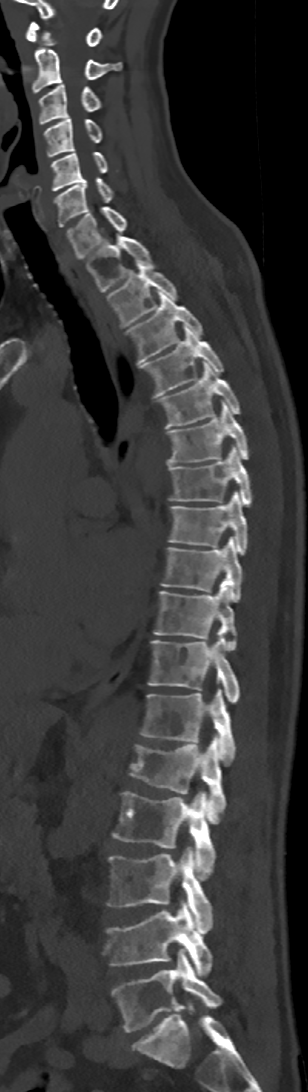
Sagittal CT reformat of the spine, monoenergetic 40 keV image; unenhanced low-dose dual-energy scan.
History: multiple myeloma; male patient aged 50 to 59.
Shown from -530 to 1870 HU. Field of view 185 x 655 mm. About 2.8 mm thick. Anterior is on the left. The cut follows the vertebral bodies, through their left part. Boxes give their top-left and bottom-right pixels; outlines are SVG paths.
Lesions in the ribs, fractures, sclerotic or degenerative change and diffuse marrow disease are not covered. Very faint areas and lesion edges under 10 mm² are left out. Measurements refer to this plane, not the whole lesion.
The image shows C1 to L5.
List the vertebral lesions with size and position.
- 5 mm osteolytic lesion, at x1=44 y1=98 x2=50 y2=105.
- 5 mm osteolytic lesion, at x1=92 y1=127 x2=97 y2=134.
- 4 mm osteolytic lesion, at x1=70 y1=192 x2=75 y2=197.
- 16 mm osteolytic lesion, at x1=93 y1=258 x2=118 y2=277.
- 7 mm osteolytic lesion, at x1=144 y1=299 x2=152 y2=307.
- 4 mm osteolytic lesion, at x1=161 y1=368 x2=167 y2=373.
- 7 mm osteolytic lesion, at x1=184 y1=366 x2=192 y2=377.
- 6 mm osteolytic lesion, at x1=201 y1=490 x2=206 y2=497.
- 7 mm osteolytic lesion, at x1=215 y1=466 x2=220 y2=476.
- 5 mm osteolytic lesion, at x1=172 y1=579 x2=178 y2=583.
- 6 mm osteolytic lesion, at x1=193 y1=575 x2=197 y2=583.
- 5 mm osteolytic lesion, at x1=164 y1=612 x2=169 y2=619.
- 5 mm osteolytic lesion, at x1=226 y1=633 x2=233 y2=639.
- 11 mm osteolytic lesion, in 2 parts (size of the first), x1=178 y1=647 x2=186 y2=664 and x1=161 y1=660 x2=172 y2=671.
- 18 mm osteolytic lesion, at x1=156 y1=710 x2=183 y2=735.
- 18 mm osteolytic lesion, at x1=141 y1=753 x2=163 y2=778.
- 4 mm osteolytic lesion, at x1=180 y1=779 x2=186 y2=784.
- 29 mm osteolytic lesion, outline M138 797L155 809H159L161 806L163 808V836L160 838H135L133 836L135 826L133 823L135 798Z.
- 11 mm osteolytic lesion, in 3 parts (size of the first), x1=130 y1=885 x2=148 y2=897, x1=144 y1=862 x2=155 y2=876 and x1=122 y1=875 x2=133 y2=885.
- 11 mm osteolytic lesion, at x1=110 y1=938 x2=120 y2=954.
- 22 mm osteolytic lesion, outline M152 981L159 982L165 991L171 996V1006L164 1007L163 1005H160L149 1014L146 1012L144 1006L138 1002V991L141 990L147 983Z.